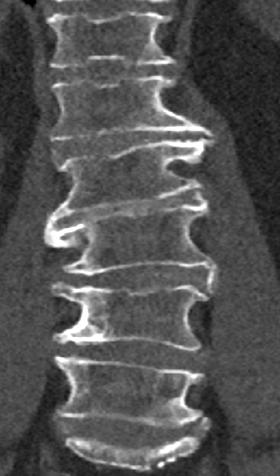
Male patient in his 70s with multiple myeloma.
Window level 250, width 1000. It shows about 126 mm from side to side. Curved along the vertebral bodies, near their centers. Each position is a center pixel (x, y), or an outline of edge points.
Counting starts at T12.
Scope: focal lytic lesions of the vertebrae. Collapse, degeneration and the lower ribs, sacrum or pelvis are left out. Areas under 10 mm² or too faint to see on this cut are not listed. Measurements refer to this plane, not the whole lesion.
Coronal CT reformat of the spine, conventional reconstruction; low-dose technique without contrast.
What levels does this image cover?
Levels shown: T12 to L5.
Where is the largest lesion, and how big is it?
Focal lytic lesion, 12 mm, at center (170, 388).
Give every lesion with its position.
Focal lytic lesion, 10 mm, at center (108, 257).
Focal lytic lesion, 12 mm, at center (170, 388).